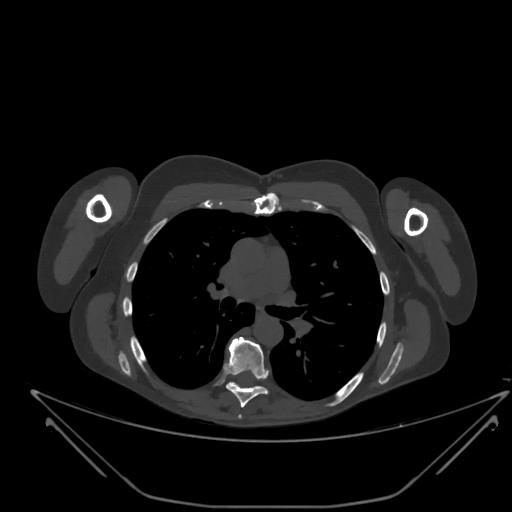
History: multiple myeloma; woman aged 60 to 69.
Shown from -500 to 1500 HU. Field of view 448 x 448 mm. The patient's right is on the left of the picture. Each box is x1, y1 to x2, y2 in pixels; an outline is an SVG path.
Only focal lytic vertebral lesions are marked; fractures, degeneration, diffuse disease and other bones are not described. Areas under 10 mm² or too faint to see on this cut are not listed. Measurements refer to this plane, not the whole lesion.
Transverse CT image of the body, 40 keV virtual monoenergetic image; non-contrast, dual-layer spectral CT.
Thoracic spine.
The slice passes through T7.
Findings:
No lytic lesion is recorded on this cut.